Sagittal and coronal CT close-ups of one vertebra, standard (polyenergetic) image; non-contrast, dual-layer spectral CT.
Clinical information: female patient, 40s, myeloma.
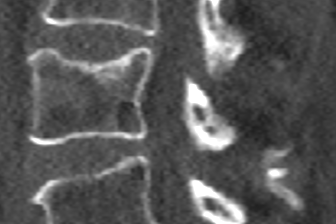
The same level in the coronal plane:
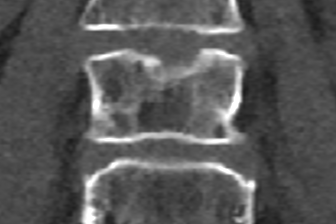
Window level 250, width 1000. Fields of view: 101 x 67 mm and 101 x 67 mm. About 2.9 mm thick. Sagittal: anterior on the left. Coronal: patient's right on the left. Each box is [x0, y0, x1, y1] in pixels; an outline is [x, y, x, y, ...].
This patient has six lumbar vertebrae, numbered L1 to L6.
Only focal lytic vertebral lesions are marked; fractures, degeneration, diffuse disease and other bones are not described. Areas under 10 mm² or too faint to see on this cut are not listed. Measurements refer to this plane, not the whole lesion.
The pictures show the lumbar spine.
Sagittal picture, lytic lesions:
- Lytic lesion, 8 x 4 mm, at [118, 102, 133, 125].
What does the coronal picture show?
Lytic lesion, 5 x 3 mm, at [212, 7, 224, 23].
Lytic lesion, 7 x 5 mm, at [104, 78, 120, 101].
Lytic lesion, 6 x 3 mm, at [114, 114, 127, 134].
Lytic lesion, 7 x 4 mm, at [138, 102, 153, 125].
Lytic lesion, 8 x 5 mm, at [109, 181, 125, 205].
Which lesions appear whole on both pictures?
The lesion at [118, 102, 133, 125] (sagittal) is the one at [138, 102, 153, 125] (coronal): 5 mm front to back, 5 mm side to side, 7 mm tall.